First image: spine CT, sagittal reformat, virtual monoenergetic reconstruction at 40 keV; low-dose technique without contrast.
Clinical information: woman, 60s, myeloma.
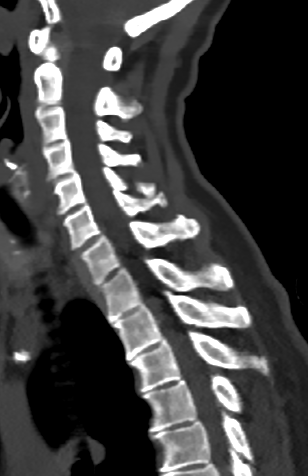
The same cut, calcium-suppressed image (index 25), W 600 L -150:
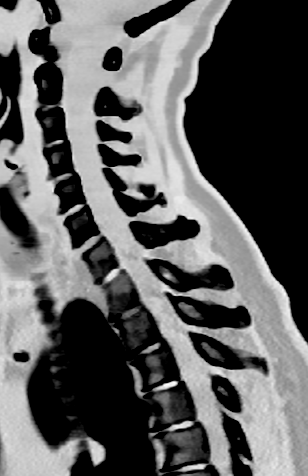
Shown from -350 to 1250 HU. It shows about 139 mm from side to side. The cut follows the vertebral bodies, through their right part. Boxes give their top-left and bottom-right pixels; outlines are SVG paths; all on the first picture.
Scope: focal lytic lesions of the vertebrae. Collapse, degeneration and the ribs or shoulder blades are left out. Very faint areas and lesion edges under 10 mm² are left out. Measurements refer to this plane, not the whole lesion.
Levels shown: C1 to T6.
Levels:
C1: x1=28 y1=29 x2=121 y2=71; C2: x1=35 y1=63 x2=138 y2=118; C3: x1=37 y1=107 x2=131 y2=141; C4: x1=44 y1=139 x2=140 y2=176; C5: x1=55 y1=168 x2=153 y2=212; C6: x1=65 y1=191 x2=164 y2=247; C7: x1=83 y1=215 x2=199 y2=283; T1: x1=102 y1=260 x2=231 y2=321; T2: x1=114 y1=294 x2=250 y2=359; T3: x1=132 y1=334 x2=266 y2=391; T4: x1=146 y1=376 x2=240 y2=431; T5: x1=156 y1=417 x2=251 y2=471; T6: x1=163 y1=452 x2=251 y2=475
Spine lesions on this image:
No lytic lesion is recorded on this cut.